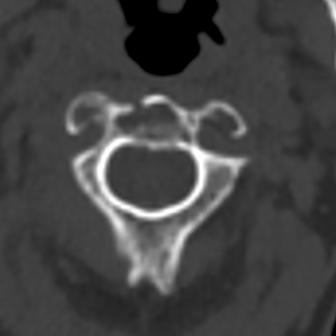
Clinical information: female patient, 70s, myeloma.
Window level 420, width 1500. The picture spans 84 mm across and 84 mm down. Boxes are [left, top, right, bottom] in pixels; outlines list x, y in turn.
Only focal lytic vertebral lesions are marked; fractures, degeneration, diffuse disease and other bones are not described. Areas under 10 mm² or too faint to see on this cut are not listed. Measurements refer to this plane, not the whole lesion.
Transverse CT image centered on the spine, standard (polyenergetic) image; unenhanced low-dose dual-energy scan.
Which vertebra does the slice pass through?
This is C2.
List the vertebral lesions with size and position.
- Osteolytic lesion, 1.5 x 0.6 cm, outline [157, 103, 166, 104, 174, 112, 174, 121, 154, 122, 148, 126, 142, 123, 133, 130, 124, 130, 117, 124, 118, 116, 134, 111, 138, 105, 150, 107].